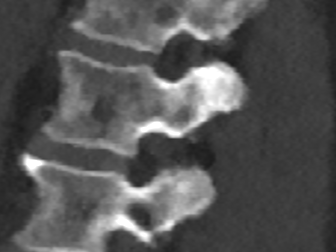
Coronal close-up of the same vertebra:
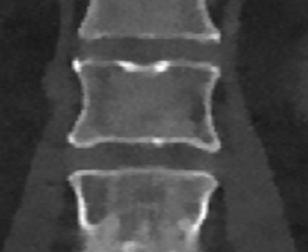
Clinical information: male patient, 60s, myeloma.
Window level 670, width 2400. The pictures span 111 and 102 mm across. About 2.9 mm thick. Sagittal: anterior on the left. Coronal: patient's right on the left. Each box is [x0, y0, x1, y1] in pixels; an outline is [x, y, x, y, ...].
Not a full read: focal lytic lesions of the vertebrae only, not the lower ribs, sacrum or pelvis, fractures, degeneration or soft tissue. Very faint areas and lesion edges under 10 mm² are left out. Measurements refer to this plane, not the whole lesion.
Sagittal and coronal CT close-ups of one vertebra, virtual monoenergetic reconstruction at 40 keV; non-contrast, dual-layer spectral CT.
Thoracic and lumbar spine.
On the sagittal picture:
Focal lytic lesion, 0.7 x 0.5 cm, at [157, 7, 176, 22]. 1.3 x 0.8 cm focal lytic lesion, at [91, 95, 114, 133].
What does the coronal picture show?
1.4 x 0.5 cm focal lytic lesion, outline [198, 94, 204, 105, 204, 117, 199, 123, 197, 135, 194, 123, 188, 116, 194, 106, 194, 98].
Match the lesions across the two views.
The lesion at [91, 95, 114, 133] (sagittal) is the one at [188, 94, 204, 135] (coronal): 8 mm front to back, 5 mm side to side, 14 mm tall.